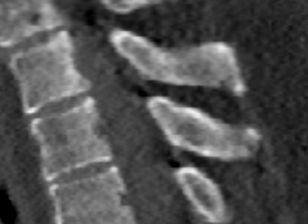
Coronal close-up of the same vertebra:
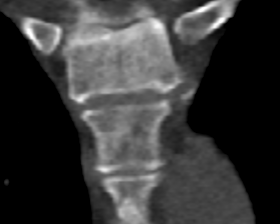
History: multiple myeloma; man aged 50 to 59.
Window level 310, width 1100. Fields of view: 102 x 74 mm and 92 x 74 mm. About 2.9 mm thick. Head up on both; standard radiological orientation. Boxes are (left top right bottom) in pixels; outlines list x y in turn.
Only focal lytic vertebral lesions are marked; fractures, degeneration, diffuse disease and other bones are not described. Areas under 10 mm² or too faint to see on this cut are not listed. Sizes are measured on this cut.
Sagittal and coronal CT close-ups of one vertebra, conventional image; low-dose, no contrast.
Region: thoracic spine.
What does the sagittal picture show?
- Focal osteolytic lesion, 0.6 x 0.4 cm, at (23 11 39 23).
- Focal osteolytic lesion, 0.5 x 0.4 cm, at (54 132 66 143).
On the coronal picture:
Focal osteolytic lesion, 0.6 x 0.4 cm, at (116 143 129 158).
Focal osteolytic lesion, 0.4 x 0.3 cm, at (131 125 142 135).
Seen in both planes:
The lesion at (54 132 66 143) (sagittal) is the one at (131 125 142 135) (coronal): 4 mm front to back, 4 mm side to side, 4 mm tall.